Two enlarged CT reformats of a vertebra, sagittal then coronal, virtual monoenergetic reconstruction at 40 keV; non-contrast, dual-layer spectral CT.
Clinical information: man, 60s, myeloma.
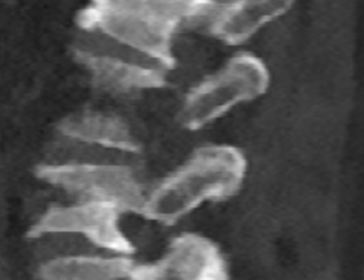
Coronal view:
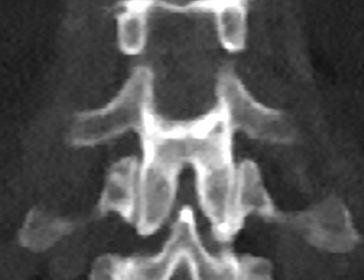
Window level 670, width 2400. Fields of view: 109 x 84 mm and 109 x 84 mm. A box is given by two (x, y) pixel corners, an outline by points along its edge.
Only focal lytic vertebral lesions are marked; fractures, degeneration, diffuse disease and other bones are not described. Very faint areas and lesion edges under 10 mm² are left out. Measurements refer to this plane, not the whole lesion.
Lumbar spine.
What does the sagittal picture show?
Focal osteolytic lesion, 12 mm, outline (223, 88) (234, 92) (231, 98) (200, 113) (201, 105).
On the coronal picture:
- Focal osteolytic lesion, 10 mm, outline (114, 113) (121, 114) (125, 119) (99, 133) (95, 129) (98, 120).
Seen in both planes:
The lesion at (200, 88)-(234, 113) (sagittal) is the one at (95, 113)-(125, 133) (coronal): 10 mm front to back, 9 mm side to side, 8 mm tall.